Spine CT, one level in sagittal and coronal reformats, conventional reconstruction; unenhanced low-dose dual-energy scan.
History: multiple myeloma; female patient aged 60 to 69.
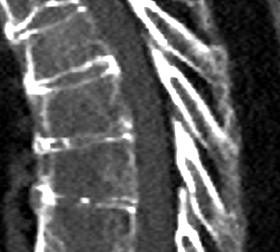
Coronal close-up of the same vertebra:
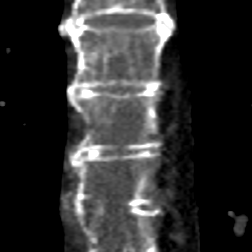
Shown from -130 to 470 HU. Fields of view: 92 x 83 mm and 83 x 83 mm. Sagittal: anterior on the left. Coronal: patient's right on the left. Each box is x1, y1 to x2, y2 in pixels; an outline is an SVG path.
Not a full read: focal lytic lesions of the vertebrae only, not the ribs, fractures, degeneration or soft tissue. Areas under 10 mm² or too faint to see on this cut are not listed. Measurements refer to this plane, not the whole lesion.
Thoracic spine.
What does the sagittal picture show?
- Partly shown focal osteolytic lesion, at x1=7 y1=0 x2=28 y2=17.
- 26 x 18 mm focal osteolytic lesion, in 2 parts (size of the first), outline M105 143H116L123 151L120 154L107 150L103 155L105 163L100 178L109 185L110 193L96 200L55 190V170L52 166L59 154Z and outline M58 207L74 209L86 215L99 211L103 222L111 226L106 231L111 239V249L68 251L63 229L55 223V209Z.
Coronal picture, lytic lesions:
- 8 x 4 mm focal osteolytic lesion, at x1=81 y1=31 x2=105 y2=44.
- 8 x 5 mm focal osteolytic lesion, at x1=108 y1=58 x2=125 y2=79.
- 24 x 14 mm focal osteolytic lesion, in 2 parts (size of the first), outline M115 161L128 162L136 172L134 192L131 198L122 202L96 200L93 215L90 220H86V203L92 197L88 192L86 180L96 170Z and outline M112 212L134 217V227L137 232L126 237L123 251H102L98 247V232L95 228L99 221Z.